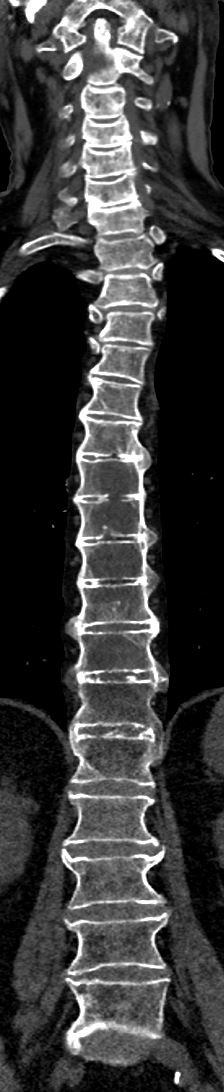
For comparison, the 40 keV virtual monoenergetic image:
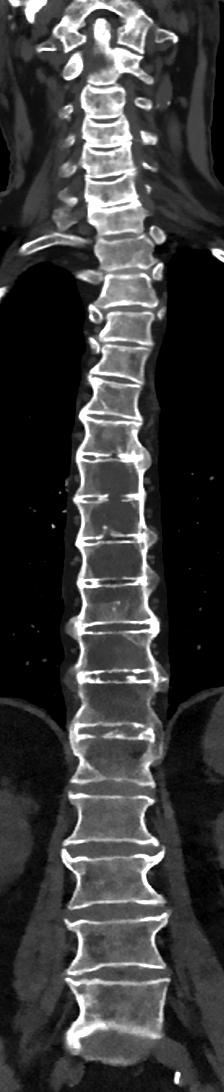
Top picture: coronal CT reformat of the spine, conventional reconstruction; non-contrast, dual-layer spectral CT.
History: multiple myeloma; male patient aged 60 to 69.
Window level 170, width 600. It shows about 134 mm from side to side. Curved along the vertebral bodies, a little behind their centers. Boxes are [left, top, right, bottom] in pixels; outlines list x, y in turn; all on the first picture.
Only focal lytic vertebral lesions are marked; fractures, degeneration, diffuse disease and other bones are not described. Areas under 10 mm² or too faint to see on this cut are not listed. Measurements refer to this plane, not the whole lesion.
Vertebrae in view: C1 to L5.
Levels:
C1: [36, 11, 178, 53]
C2: [62, 19, 152, 84]
C3: [61, 85, 151, 118]
C4: [65, 116, 156, 147]
C5: [60, 140, 155, 178]
C6: [59, 173, 150, 206]
C7: [53, 200, 148, 234]
T1: [94, 235, 155, 270]
T2: [96, 273, 157, 307]
T3: [99, 312, 154, 344]
T4: [91, 345, 149, 382]
T5: [80, 378, 140, 419]
T6: [77, 417, 150, 463]
T7: [75, 458, 148, 500]
T8: [76, 461, 154, 541]
T9: [76, 537, 155, 582]
T10: [70, 581, 158, 629]
T11: [71, 628, 163, 678]
T12: [71, 678, 163, 734]
L1: [70, 734, 157, 785]
L2: [63, 793, 158, 845]
L3: [62, 851, 163, 908]
L4: [65, 913, 168, 974]
L5: [66, 978, 168, 1047]
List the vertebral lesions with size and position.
[{"label": "focal lytic lesion", "size": "13 by 8 mm", "location": "[127, 354, 139, 374]"},
{"label": "focal lytic lesion", "size": "46 by 29 mm", "location": "outline [113, 461, 127, 464, 131, 466, 129, 469, 137, 473, 137, 491, 121, 494, 119, 499, 127, 503, 134, 501, 139, 518, 136, 528, 129, 533, 111, 529, 106, 535, 107, 526, 103, 524, 101, 533, 96, 534, 91, 510, 94, 505, 110, 500, 108, 493, 98, 490, 93, 474, 98, 469, 98, 463]"},
{"label": "focal lytic lesion", "size": "33 by 21 mm", "location": "outline [117, 543, 132, 543, 138, 550, 142, 558, 139, 574, 137, 576, 124, 575, 119, 578, 95, 576, 88, 567, 89, 554, 93, 554, 95, 549, 104, 544]"},
{"label": "focal lytic lesion", "size": "30 by 14 mm", "location": "in 2 parts (size of the first), outline [127, 586, 130, 586, 131, 588, 128, 589, 129, 593, 133, 593, 135, 591, 135, 587, 139, 594, 139, 602, 134, 603, 132, 601, 130, 603, 127, 600, 126, 605, 124, 605, 122, 609, 122, 602, 120, 600, 94, 603, 91, 602, 89, 597, 92, 589, 96, 594, 98, 588, 121, 588] and [126, 608, 131, 617]"},
{"label": "focal lytic lesion", "size": "44 by 22 mm", "location": "in 2 parts (size of the first), outline [106, 634, 121, 635, 132, 642, 135, 640, 134, 637, 138, 639, 134, 645, 142, 646, 144, 649, 147, 666, 85, 669, 88, 647, 81, 637, 101, 635, 103, 641] and [140, 633, 145, 638]"},
{"label": "focal lytic lesion", "size": "45 by 24 mm", "location": "outline [85, 684, 135, 684, 134, 691, 139, 697, 139, 706, 143, 706, 143, 698, 149, 711, 147, 724, 142, 718, 140, 722, 117, 720, 115, 713, 111, 711, 108, 718, 109, 702, 107, 700, 100, 711, 96, 710, 89, 704, 89, 697, 83, 687]"},
{"label": "focal lytic lesion", "size": "41 by 24 mm", "location": "in 2 parts (size of the first), outline [94, 738, 111, 741, 113, 739, 146, 741, 147, 749, 139, 757, 139, 764, 134, 770, 136, 776, 134, 778, 130, 778, 127, 774, 125, 776, 121, 770, 118, 775, 111, 773, 106, 777, 91, 765, 85, 758, 89, 742, 80, 745, 80, 741] and [79, 771, 91, 778]"}]